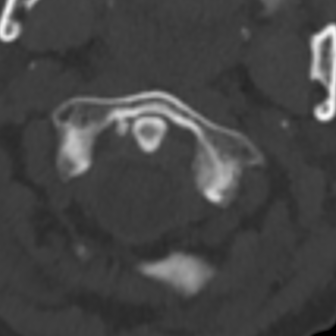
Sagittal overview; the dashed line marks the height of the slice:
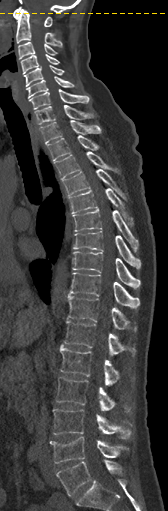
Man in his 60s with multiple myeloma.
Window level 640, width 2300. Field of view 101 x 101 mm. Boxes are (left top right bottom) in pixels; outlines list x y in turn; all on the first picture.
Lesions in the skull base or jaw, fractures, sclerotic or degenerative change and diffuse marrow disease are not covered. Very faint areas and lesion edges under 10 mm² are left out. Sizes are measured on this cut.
Top picture: axial CT of the spine, zoomed in, standard (polyenergetic) image; non-contrast, dual-layer spectral CT.
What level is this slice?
The slice cuts parts of C1 and C2.
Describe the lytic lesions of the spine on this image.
No focal lytic lesion is marked on this image.